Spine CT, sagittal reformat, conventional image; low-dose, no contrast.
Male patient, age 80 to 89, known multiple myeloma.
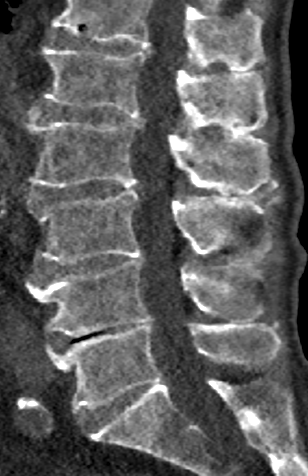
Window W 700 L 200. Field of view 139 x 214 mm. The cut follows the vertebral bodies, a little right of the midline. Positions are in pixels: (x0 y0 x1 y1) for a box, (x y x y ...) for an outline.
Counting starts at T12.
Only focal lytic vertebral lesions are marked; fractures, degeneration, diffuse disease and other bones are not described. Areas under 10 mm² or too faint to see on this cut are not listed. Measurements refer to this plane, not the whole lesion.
The image shows T12 to L5.
Vertebrae:
T12: (53 0 262 71)
L1: (43 48 267 133)
L2: (30 123 275 194)
L3: (36 191 269 262)
L4: (27 259 262 336)
L5: (47 324 280 409)
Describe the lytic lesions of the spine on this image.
No lytic lesion is recorded on this cut.